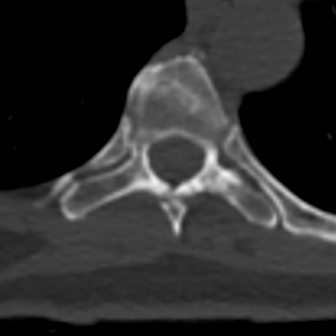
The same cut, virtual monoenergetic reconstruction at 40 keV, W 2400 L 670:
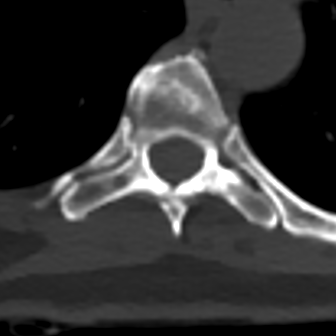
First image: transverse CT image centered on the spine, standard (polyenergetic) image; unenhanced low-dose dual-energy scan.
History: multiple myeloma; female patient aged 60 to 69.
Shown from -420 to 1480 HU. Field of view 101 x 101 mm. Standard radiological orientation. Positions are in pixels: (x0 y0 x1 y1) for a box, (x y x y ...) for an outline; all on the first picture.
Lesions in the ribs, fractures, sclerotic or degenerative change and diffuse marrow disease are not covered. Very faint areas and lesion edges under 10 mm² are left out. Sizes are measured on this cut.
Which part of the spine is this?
The slice lies in the thoracic spine.
The slice cuts parts of T5 and T6.
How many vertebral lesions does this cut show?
No focal lytic lesion is marked on this image.